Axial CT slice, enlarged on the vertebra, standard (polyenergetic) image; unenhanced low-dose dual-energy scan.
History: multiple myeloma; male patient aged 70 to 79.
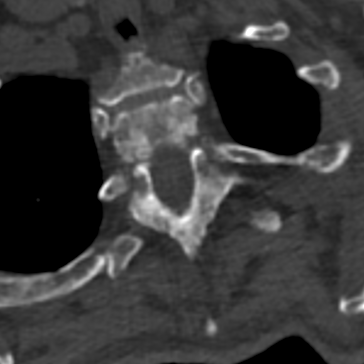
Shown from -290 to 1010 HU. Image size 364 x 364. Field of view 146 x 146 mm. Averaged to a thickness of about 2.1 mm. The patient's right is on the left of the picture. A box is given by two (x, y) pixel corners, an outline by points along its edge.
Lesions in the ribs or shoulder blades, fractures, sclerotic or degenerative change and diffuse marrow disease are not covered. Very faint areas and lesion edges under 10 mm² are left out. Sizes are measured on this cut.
The slice lies in the thoracic spine.
Levels in the slice: T1, T2, T3 and T4.
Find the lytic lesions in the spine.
No lytic lesion was outlined on this cut.